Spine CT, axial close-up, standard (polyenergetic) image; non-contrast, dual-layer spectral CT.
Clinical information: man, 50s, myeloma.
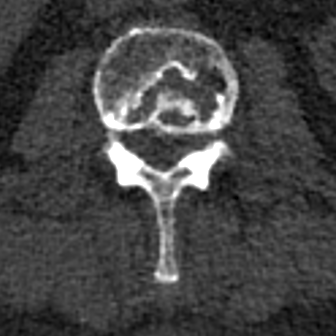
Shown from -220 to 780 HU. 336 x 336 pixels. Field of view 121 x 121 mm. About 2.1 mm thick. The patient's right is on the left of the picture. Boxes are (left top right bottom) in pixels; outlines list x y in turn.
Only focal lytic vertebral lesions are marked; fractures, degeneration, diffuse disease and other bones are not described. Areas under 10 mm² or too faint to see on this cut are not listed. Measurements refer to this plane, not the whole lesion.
Region: lumbar spine.
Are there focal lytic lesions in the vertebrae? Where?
[{"label": "lytic lesion", "size": "3.8 x 1.9 cm", "location": "outline (201 67 217 69 226 83 224 89 213 92 215 106 207 119 203 118 200 105 193 98 166 87 157 93 153 108 147 114 141 113 140 118 134 122 128 120 128 115 143 103 144 91 155 88 169 69 176 69 187 82 194 83)"},
{"label": "lytic lesion", "size": "0.7 x 0.3 cm", "location": "(154 37 171 45)"},
{"label": "lytic lesion", "size": "0.9 x 0.5 cm", "location": "(160 112 183 125)"}]